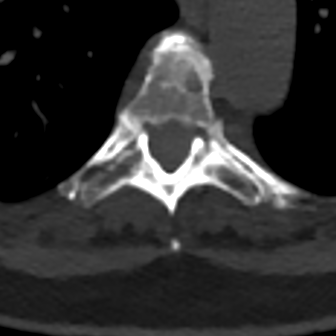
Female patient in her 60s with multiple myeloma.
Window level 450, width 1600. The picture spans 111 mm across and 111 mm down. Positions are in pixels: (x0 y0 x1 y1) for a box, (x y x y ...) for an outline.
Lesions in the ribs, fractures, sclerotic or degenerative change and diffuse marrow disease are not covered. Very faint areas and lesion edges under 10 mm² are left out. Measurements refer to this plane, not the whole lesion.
Axial CT slice, enlarged on the vertebra, monoenergetic 40 keV image; non-contrast, dual-layer spectral CT.
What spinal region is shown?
Thoracic spine.
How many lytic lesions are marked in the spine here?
One focal lytic lesion.
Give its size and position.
- 7 x 5 mm focal lytic lesion, at (186 72 201 91).